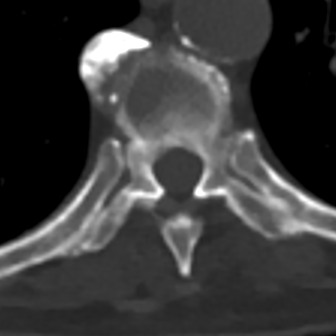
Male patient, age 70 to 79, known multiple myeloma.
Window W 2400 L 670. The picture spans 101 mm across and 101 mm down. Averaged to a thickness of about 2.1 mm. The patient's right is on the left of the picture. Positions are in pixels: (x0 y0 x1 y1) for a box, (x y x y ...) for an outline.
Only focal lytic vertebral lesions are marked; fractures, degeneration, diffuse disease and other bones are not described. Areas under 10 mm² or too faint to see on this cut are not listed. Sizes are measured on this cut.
Axial CT of the spine, zoomed in, virtual monoenergetic reconstruction at 40 keV; unenhanced low-dose dual-energy scan.
The slice lies in the thoracic spine.
Vertebra: (79 34 286 251).
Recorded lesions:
No lytic lesion is recorded on this cut.